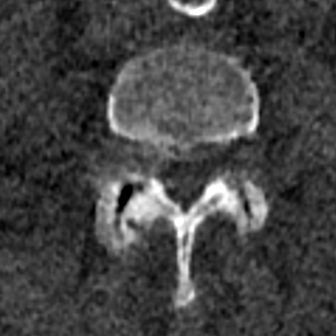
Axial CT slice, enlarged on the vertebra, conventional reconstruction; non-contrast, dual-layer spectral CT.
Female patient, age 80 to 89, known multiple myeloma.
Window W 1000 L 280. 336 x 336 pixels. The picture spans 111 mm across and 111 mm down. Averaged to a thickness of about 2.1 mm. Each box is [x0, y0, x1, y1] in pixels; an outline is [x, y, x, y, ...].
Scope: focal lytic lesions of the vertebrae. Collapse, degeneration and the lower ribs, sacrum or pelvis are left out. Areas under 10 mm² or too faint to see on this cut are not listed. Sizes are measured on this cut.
Lumbar spine.
Levels in the slice: L4 and L5.
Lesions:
No lytic lesion is recorded on this cut.